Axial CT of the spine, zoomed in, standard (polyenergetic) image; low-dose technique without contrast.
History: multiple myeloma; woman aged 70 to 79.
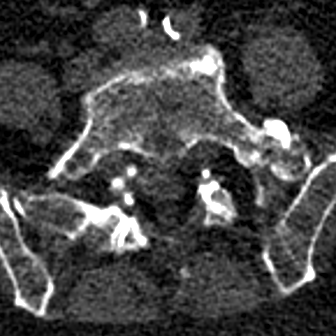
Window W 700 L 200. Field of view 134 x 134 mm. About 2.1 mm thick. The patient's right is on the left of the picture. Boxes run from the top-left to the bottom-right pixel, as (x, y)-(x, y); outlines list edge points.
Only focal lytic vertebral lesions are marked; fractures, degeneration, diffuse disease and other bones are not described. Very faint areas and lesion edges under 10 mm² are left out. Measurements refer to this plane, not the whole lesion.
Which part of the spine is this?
Region: lumbar spine.
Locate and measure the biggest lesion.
- 16 x 8 mm lytic lesion, outline (153, 130) (156, 130) (158, 135) (160, 133) (166, 135) (168, 131) (170, 137) (175, 137) (184, 146) (177, 147) (173, 152) (166, 148) (161, 151) (162, 145) (160, 143) (155, 144) (151, 138) (144, 146) (144, 139) (146, 137) (149, 138); attenuation near 0 HU.